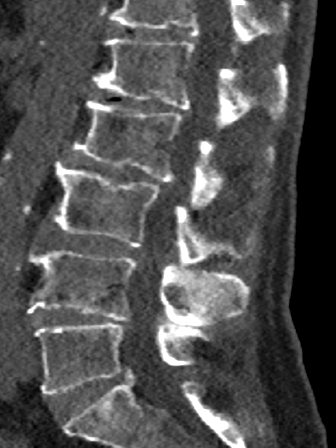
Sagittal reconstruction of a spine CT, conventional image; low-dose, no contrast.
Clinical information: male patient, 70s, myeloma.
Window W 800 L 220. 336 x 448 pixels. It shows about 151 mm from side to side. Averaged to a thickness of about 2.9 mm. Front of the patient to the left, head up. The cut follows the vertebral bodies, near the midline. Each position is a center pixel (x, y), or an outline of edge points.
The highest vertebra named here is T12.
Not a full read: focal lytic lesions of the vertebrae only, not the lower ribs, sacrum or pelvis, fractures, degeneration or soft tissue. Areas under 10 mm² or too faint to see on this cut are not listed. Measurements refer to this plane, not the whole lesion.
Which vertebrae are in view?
The image shows T12 to L5.
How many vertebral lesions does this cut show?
Two focal osteolytic lesions.
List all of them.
- Focal osteolytic lesion, 12 x 9 mm, at center (116, 130).
- Focal osteolytic lesion, 15 x 7 mm, outline (116, 283) (122, 283) (124, 287) (117, 292) (118, 297) (110, 303) (111, 311) (106, 311) (102, 308) (100, 299) (107, 295) (109, 292) (108, 287).